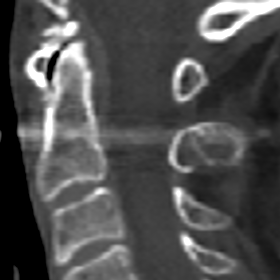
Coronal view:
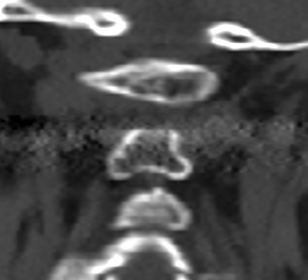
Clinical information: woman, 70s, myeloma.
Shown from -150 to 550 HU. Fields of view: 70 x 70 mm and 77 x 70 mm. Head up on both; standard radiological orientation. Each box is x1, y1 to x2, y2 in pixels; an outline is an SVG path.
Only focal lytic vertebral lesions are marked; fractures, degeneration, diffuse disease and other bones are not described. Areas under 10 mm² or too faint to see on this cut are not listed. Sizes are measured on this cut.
Spine CT, one level in sagittal and coronal reformats, monoenergetic 120 keV image; low-dose, no contrast.
Cervical spine.
The pictures are centered on C2. Also in view: C1, C3 and C4.
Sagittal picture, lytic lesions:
- Lytic lesion, 6 mm, outline M181 146L194 151L193 163L184 165L178 160L177 148Z.
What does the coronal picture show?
- Lytic lesion, 15 mm, outline M137 145H155L167 152L177 165L170 167L140 162L131 165L126 172L120 170L119 159L127 158Z.
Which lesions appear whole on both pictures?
The lesion at x1=177 y1=146 x2=195 y2=165 (sagittal) is the one at x1=118 y1=145 x2=177 y2=172 (coronal): 5 mm front to back, 15 mm side to side, 7 mm tall.